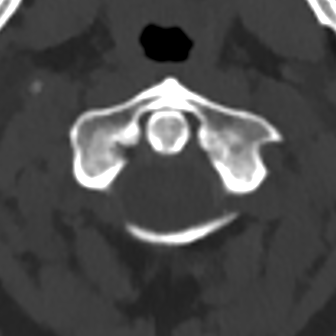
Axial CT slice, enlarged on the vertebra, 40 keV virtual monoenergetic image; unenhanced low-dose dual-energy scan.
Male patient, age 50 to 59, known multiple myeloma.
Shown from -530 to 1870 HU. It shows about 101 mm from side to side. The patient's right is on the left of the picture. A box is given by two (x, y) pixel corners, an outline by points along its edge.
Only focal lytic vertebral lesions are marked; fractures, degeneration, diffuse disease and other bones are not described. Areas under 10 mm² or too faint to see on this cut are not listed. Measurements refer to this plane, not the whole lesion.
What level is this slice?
The slice cuts parts of C1 and C2.
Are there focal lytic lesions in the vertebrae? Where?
No lytic lesion is recorded on this cut.